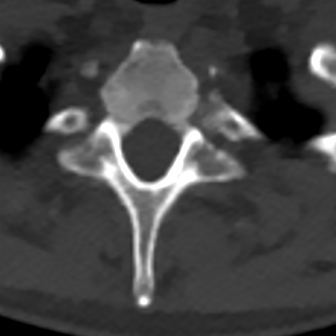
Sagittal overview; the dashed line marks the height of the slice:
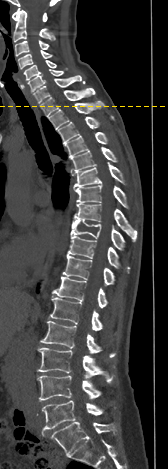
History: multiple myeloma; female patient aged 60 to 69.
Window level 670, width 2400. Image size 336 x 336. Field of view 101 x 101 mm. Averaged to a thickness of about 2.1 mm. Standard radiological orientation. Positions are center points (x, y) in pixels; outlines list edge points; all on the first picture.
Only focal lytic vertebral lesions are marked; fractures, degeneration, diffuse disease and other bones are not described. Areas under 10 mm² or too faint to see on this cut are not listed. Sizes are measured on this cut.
First image: spine CT, axial close-up, 40 keV virtual monoenergetic image; low-dose, no contrast.
Levels in the slice: T1 and T2.
Lesions:
No lytic lesion is recorded on this cut.